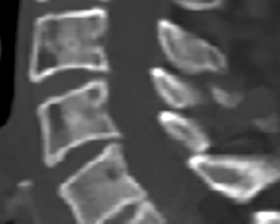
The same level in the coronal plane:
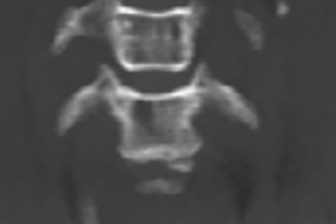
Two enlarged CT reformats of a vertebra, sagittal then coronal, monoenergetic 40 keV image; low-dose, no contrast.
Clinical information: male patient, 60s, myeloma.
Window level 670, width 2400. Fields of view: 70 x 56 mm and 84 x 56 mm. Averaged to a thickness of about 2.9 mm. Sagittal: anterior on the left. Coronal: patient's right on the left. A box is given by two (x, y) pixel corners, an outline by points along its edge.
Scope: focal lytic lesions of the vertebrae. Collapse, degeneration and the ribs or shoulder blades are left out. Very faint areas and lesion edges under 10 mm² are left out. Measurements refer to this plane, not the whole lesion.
Cervical spine.
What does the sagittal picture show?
0.6 x 0.5 cm lytic lesion, at (37, 47)-(56, 69). 0.7 x 0.4 cm lytic lesion, at (49, 104)-(64, 132).
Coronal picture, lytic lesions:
0.5 x 0.3 cm lytic lesion, at (168, 20)-(178, 38). 0.9 x 0.6 cm lytic lesion, at (132, 100)-(155, 132).
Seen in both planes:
The lesion at (49, 104)-(64, 132) (sagittal) is the one at (132, 100)-(155, 132) (coronal): 4 mm front to back, 6 mm side to side, 8 mm tall.